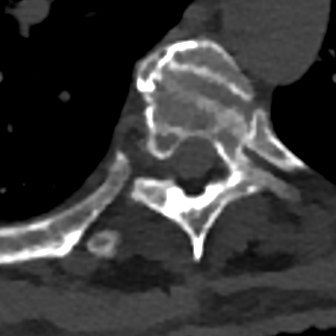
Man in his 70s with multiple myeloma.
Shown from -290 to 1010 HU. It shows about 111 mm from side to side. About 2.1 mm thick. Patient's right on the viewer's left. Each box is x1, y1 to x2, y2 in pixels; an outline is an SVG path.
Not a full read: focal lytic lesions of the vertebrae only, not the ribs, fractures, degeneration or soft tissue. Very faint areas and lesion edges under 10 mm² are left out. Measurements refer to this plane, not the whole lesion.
Transverse CT image centered on the spine, 40 keV virtual monoenergetic image; unenhanced low-dose dual-energy scan.
The slice lies in the thoracic spine.
Lesions:
0.7 x 0.5 cm focal osteolytic lesion, at x1=156 y1=134 x2=175 y2=150.
Summary: one focal osteolytic lesion.